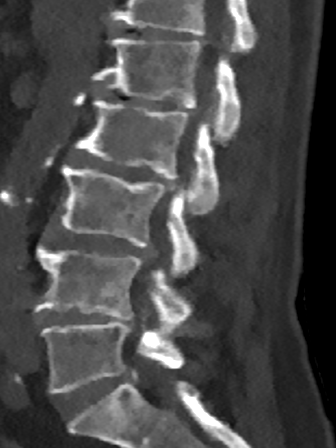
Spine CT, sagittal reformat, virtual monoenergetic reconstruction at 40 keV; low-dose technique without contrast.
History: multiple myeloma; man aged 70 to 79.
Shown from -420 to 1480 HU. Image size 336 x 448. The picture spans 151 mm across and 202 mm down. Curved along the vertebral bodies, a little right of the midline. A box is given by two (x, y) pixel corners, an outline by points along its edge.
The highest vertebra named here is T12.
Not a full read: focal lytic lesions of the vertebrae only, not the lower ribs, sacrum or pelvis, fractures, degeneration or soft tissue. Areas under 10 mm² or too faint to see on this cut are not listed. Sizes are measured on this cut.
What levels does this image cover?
Levels shown: T12 to L5.
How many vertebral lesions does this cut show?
One focal osteolytic lesion.
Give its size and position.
- 0.8 x 0.6 cm focal osteolytic lesion, at (106, 326)-(118, 341).